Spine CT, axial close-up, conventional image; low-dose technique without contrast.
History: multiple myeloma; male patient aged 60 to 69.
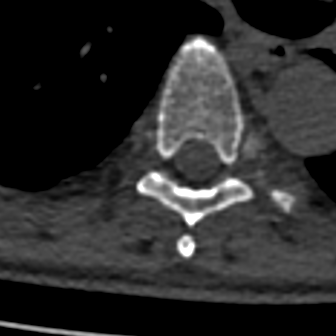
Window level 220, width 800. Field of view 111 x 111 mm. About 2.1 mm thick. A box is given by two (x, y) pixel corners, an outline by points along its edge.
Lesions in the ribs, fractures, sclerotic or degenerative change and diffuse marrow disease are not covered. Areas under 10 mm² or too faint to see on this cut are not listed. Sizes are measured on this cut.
The slice lies in the thoracic spine.
The vertebra's cross-section is at (137, 37)-(251, 224).
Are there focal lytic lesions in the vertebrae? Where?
7 mm osteolytic lesion, at (218, 95)-(231, 114).
In all, one osteolytic lesion on this image.